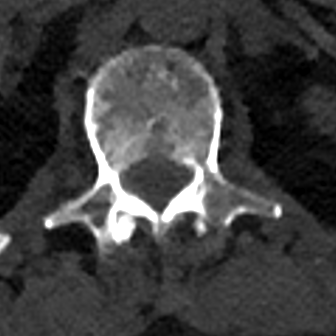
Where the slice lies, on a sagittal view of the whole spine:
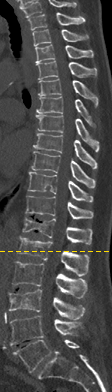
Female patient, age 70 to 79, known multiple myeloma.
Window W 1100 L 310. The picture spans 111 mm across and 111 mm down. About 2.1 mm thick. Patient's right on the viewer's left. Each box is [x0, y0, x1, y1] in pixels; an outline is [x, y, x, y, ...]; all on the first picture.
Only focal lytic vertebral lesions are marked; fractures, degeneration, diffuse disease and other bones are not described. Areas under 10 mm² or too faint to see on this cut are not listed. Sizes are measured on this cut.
First image: axial CT slice, enlarged on the vertebra, virtual monoenergetic reconstruction at 40 keV; non-contrast, dual-layer spectral CT.
Levels in the slice: T12 and L1.
The vertebra's cross-section is at [46, 46, 281, 246].
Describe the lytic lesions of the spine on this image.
10 x 8 mm focal osteolytic lesion, outline [90, 200, 104, 200, 108, 203, 106, 216, 101, 225, 94, 224, 93, 218, 80, 210]. 17 x 11 mm focal osteolytic lesion, outline [167, 61, 172, 63, 180, 61, 183, 69, 189, 70, 190, 79, 201, 77, 204, 95, 198, 95, 193, 90, 190, 95, 184, 97, 180, 94, 174, 98, 178, 90, 178, 68, 174, 66, 168, 70].
Total: two focal osteolytic lesions. Largest: 17 x 11 mm.